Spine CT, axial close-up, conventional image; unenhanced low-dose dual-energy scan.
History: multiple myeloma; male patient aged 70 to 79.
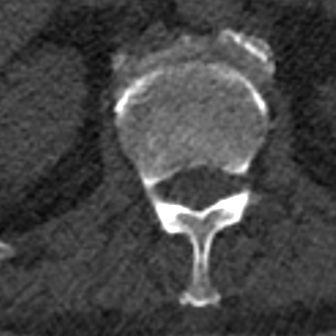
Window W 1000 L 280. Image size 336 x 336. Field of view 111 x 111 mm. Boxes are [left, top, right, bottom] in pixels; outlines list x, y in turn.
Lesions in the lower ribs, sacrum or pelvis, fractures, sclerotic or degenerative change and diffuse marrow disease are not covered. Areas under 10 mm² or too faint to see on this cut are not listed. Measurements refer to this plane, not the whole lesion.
Lumbar spine.
The vertebra's cross-section is at [114, 39, 269, 306].
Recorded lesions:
No lytic lesion was outlined on this cut.